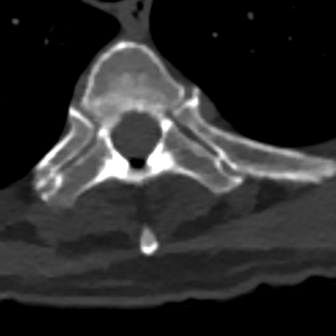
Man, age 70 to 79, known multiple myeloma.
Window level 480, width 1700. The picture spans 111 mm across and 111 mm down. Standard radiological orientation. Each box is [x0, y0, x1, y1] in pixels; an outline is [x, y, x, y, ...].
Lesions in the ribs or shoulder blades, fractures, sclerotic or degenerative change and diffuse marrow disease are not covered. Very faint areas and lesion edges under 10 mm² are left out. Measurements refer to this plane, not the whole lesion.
Transverse CT image centered on the spine, virtual monoenergetic reconstruction at 40 keV; low-dose technique without contrast.
The slice lies in the thoracic spine.
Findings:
0.9 x 0.4 cm lytic lesion, at [94, 72, 107, 96].
Total: one lytic lesion.